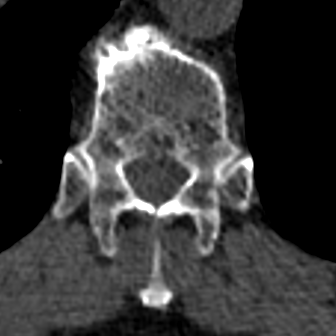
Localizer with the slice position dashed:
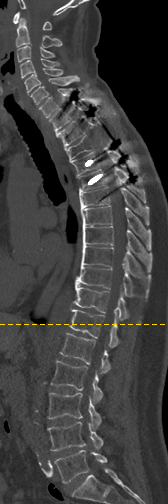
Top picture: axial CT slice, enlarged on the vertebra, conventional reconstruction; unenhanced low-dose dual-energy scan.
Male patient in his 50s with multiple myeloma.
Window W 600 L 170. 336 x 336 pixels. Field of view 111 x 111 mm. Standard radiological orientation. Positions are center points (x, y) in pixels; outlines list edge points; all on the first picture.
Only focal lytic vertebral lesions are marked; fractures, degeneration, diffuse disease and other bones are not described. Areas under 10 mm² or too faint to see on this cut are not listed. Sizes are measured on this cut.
The slice cuts parts of T11 and T12.
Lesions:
Focal osteolytic lesion, 7 x 3 mm, at center (111, 148). 10 x 6 mm focal osteolytic lesion, in 2 parts (size of the first), outline (152, 130) (159, 141) (167, 135) (171, 139) (171, 148) (150, 149) (147, 133) and center (123, 124). 8 x 5 mm focal osteolytic lesion, at center (201, 192).
In all, three focal osteolytic lesions on this image. Largest: 10 x 6 mm.